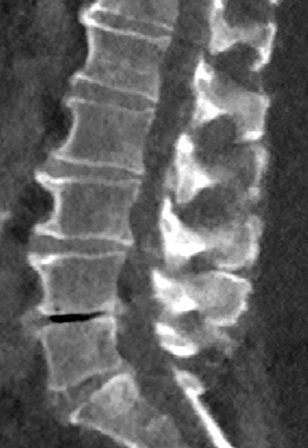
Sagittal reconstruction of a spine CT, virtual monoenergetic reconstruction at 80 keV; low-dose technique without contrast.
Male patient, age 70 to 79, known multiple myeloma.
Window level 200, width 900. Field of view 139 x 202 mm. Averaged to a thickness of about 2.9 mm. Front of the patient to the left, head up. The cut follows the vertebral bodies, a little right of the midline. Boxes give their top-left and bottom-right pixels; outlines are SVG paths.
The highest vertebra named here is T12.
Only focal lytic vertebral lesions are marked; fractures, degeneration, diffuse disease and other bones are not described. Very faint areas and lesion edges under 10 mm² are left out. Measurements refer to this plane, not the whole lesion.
Vertebrae in view: T12 to L5.
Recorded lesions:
- Focal lytic lesion, partly visible, at x1=140 y1=0 x2=154 y2=17.
- Focal lytic lesion, 7 by 6 mm, at x1=71 y1=190 x2=84 y2=202.
- Focal lytic lesion, 7 by 4 mm, at x1=95 y1=190 x2=109 y2=198.